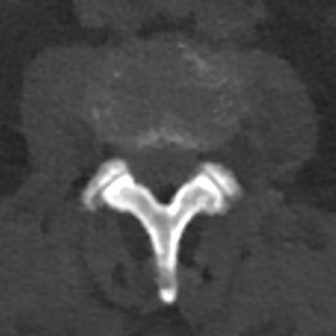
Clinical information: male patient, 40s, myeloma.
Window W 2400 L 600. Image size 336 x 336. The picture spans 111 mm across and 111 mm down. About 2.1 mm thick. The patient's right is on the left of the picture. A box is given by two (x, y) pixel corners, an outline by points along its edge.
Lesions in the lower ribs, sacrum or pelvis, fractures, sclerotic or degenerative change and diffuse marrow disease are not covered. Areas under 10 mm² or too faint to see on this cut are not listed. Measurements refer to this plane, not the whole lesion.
Spine CT, axial close-up, 40 keV virtual monoenergetic image; non-contrast, dual-layer spectral CT.
Lumbar spine.
Levels in the slice: L3 and L4.
Recorded lesions:
No lytic lesion is recorded on this cut.